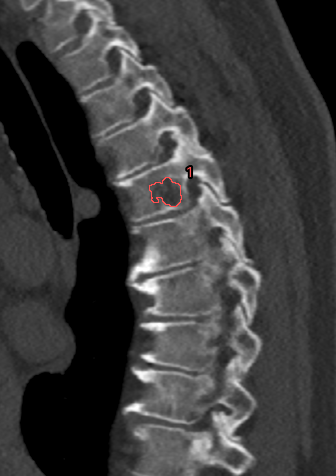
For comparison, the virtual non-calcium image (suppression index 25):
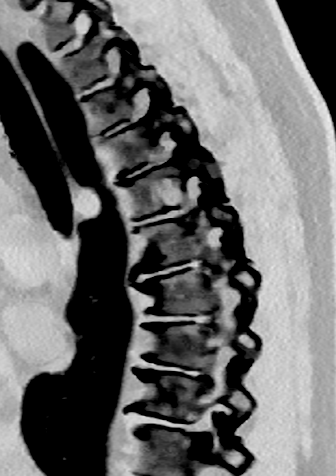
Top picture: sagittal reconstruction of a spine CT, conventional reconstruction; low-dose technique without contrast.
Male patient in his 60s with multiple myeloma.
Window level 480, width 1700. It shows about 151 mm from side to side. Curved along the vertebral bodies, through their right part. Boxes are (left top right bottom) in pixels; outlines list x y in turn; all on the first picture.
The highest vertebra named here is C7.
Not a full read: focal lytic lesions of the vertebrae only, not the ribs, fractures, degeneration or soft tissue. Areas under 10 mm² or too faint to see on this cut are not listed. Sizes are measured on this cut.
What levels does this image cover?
Levels shown: C7 to T10.
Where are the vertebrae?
C7: (20 0 41 10); T1: (41 0 114 51); T2: (59 11 140 91); T3: (83 50 173 135); T4: (98 93 203 177); T5: (118 136 229 221); T6: (130 184 250 277); T7: (131 238 259 323); T8: (141 306 262 374); T9: (124 359 255 439); T10: (133 413 253 475)
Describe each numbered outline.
1. 15 x 12 mm focal lytic lesion, at (150 178 180 205).